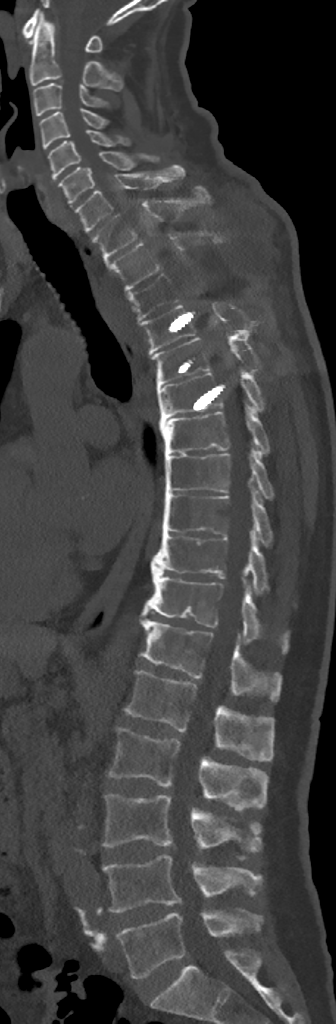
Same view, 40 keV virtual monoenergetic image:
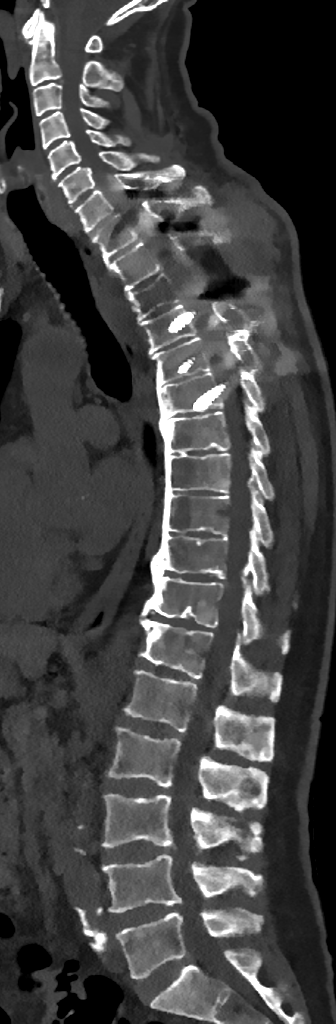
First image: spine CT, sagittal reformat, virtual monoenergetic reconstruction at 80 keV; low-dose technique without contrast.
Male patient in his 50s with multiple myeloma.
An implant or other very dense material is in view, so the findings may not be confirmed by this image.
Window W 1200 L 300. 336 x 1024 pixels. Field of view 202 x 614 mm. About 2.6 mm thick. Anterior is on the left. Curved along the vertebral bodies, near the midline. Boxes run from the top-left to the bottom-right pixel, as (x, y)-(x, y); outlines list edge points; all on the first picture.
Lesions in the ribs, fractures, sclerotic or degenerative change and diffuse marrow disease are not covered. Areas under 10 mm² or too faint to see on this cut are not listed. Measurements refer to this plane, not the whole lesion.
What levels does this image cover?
Levels shown: C1 to L5.
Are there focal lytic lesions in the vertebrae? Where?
Focal lytic lesion, 10 x 5 mm, at (123, 270)-(134, 284).
Focal lytic lesion, 13 x 10 mm, at (172, 432)-(191, 448).
Focal lytic lesion, 20 x 14 mm, at (171, 458)-(194, 487).
Focal lytic lesion, 20 x 12 mm, at (170, 497)-(190, 529).
Focal lytic lesion, 9 x 4 mm, at (126, 939)-(132, 953).